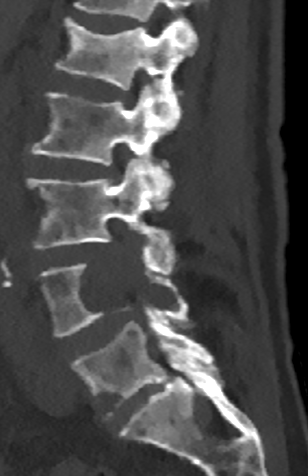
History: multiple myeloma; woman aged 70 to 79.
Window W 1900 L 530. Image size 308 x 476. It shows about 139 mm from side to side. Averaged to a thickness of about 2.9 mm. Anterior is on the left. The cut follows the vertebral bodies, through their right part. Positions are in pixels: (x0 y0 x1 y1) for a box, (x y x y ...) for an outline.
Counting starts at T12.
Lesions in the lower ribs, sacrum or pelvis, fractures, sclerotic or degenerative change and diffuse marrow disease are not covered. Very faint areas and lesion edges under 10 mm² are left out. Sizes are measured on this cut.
Sagittal reconstruction of a spine CT, virtual monoenergetic reconstruction at 40 keV; unenhanced low-dose dual-energy scan.
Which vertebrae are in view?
Levels shown: T12 to L5.
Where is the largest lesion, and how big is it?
26 x 14 mm focal osteolytic lesion, outline (87 267 93 267 98 271 98 285 106 298 118 304 119 315 106 317 101 311 90 311 85 308 80 298 80 287 82 284 80 276).
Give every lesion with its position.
9 x 5 mm focal osteolytic lesion, at (44 274 64 286).
26 x 14 mm focal osteolytic lesion, outline (87 267 93 267 98 271 98 285 106 298 118 304 119 315 106 317 101 311 90 311 85 308 80 298 80 287 82 284 80 276).
6 x 2 mm focal osteolytic lesion, at (97 392 109 397).
8 x 5 mm focal osteolytic lesion, at (114 356 131 367).